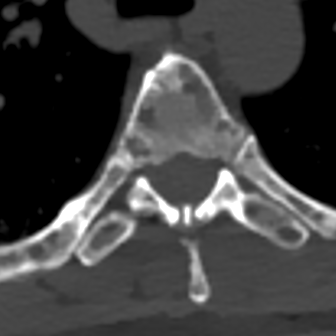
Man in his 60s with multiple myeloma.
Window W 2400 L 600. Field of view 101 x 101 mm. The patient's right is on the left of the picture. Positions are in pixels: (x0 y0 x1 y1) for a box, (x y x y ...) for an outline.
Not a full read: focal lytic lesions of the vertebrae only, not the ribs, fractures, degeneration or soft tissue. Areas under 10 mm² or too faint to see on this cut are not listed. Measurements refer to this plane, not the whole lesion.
Axial CT slice, enlarged on the vertebra, 40 keV virtual monoenergetic image; non-contrast, dual-layer spectral CT.
Region: thoracic spine.
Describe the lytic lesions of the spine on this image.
Focal lytic lesion, 8 x 4 mm, at (127 139 148 156).
Focal lytic lesion, 6 x 5 mm, at (138 107 155 128).
Focal lytic lesion, 5 x 3 mm, at (185 81 200 92).